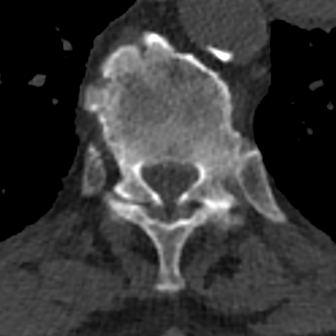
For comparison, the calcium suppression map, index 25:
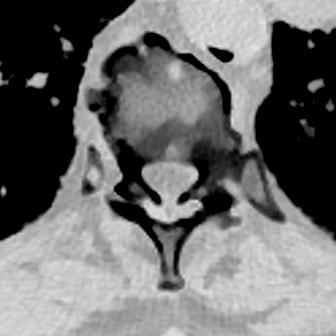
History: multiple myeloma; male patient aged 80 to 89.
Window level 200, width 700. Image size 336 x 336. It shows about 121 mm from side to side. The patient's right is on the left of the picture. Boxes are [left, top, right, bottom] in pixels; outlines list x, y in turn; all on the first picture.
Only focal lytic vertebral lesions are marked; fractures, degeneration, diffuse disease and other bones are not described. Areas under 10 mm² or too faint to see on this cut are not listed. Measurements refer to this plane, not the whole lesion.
Top picture: axial CT of the spine, zoomed in, monoenergetic 80 keV image; non-contrast, dual-layer spectral CT.
The slice lies in the thoracic spine.
The vertebra's cross-section is at [87, 34, 241, 226].
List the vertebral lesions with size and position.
Osteolytic lesion, 7 x 4 mm, at [169, 59, 181, 77].
In all, one osteolytic lesion on this image.